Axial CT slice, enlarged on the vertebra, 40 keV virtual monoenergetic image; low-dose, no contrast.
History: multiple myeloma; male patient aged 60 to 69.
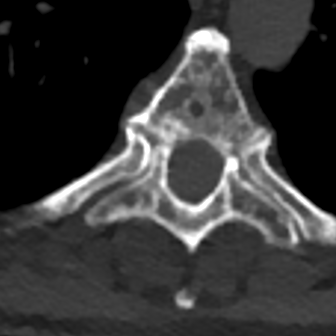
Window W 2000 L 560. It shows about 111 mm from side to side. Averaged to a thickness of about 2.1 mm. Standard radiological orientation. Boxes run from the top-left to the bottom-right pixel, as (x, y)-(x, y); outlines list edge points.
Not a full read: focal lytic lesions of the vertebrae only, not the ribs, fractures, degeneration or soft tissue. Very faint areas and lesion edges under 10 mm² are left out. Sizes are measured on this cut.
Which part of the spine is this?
Thoracic spine.
The slice cuts parts of T4 and T5.
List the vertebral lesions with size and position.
1.4 x 0.7 cm lytic lesion, at (159, 84)-(193, 112).
0.5 x 0.4 cm lytic lesion, at (191, 102)-(202, 115).
1.2 x 0.8 cm lytic lesion, outline (222, 78) (229, 83) (223, 93) (223, 100) (229, 103) (237, 99) (238, 105) (234, 112) (225, 112) (212, 105) (209, 85) (219, 86).